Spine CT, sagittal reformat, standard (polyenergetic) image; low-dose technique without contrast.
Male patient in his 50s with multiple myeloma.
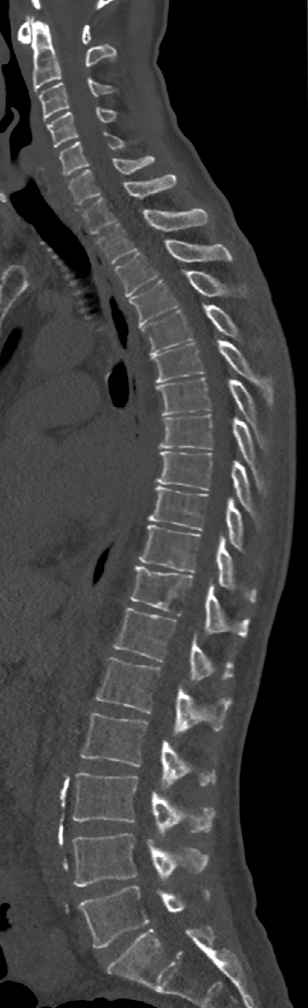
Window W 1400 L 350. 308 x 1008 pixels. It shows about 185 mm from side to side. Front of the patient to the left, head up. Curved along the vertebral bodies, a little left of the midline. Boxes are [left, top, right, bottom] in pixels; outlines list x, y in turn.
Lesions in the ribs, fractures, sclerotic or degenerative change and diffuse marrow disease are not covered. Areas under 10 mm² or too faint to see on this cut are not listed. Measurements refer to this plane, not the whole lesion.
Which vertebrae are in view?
Levels shown: C1 to L5.
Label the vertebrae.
C1: [19, 17, 90, 44]; C2: [31, 22, 117, 90]; C3: [39, 78, 115, 118]; C4: [46, 108, 117, 146]; C5: [58, 133, 124, 174]; C6: [67, 156, 153, 204]; C7: [83, 175, 176, 233]; T1: [96, 209, 208, 262]; T2: [115, 240, 231, 296]; T3: [129, 271, 245, 325]; T4: [141, 305, 259, 354]; T5: [151, 341, 272, 401]; T6: [156, 378, 266, 447]; T7: [160, 414, 262, 490]; T8: [157, 451, 250, 509]; T9: [149, 486, 243, 549]; T10: [139, 525, 255, 601]; T11: [130, 566, 249, 636]; T12: [113, 608, 232, 680]; L1: [95, 658, 231, 732]; L2: [81, 713, 215, 785]; L3: [72, 772, 214, 834]; L4: [73, 833, 208, 886]; L5: [78, 886, 208, 947]
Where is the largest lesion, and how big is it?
Focal lytic lesion, 19 by 8 mm, at [128, 895, 141, 924].
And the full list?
Focal lytic lesion, 9 by 5 mm, at [39, 53, 47, 66].
Focal lytic lesion, 4 by 3 mm, at [96, 216, 101, 221].
Focal lytic lesion, 7 by 4 mm, at [146, 327, 153, 336].
Focal lytic lesion, 10 by 6 mm, at [158, 586, 167, 601].
Focal lytic lesion, 10 by 8 mm, at [170, 598, 182, 613].
Focal lytic lesion, 7 by 5 mm, at [125, 632, 133, 641].
Focal lytic lesion, 6 by 3 mm, at [110, 689, 116, 696].
Focal lytic lesion, 19 by 8 mm, at [128, 895, 141, 924].